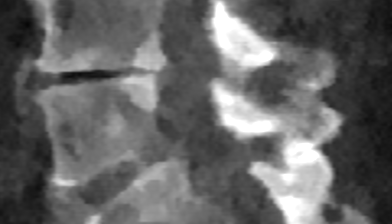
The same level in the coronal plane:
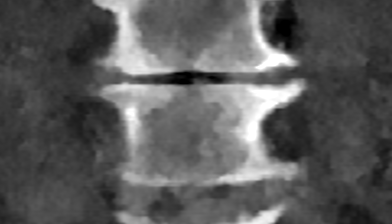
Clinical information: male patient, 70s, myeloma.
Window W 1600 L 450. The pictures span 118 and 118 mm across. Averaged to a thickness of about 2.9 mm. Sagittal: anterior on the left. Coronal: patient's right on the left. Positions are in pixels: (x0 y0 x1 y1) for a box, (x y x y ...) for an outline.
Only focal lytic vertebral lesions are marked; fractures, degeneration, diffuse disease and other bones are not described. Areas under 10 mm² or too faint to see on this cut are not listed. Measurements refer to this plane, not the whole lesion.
Spine CT, one level in sagittal and coronal reformats, monoenergetic 40 keV image; non-contrast, dual-layer spectral CT.
Region: lumbar spine.
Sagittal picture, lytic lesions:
- Osteolytic lesion, partly visible, at (59 0 74 14).
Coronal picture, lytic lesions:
Osteolytic lesion, partly visible, at (210 0 222 13).